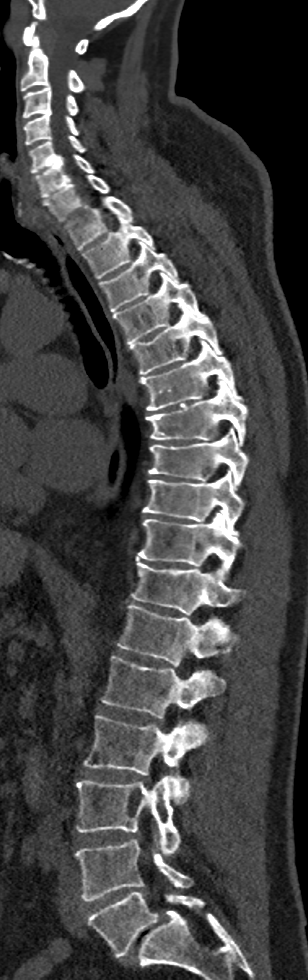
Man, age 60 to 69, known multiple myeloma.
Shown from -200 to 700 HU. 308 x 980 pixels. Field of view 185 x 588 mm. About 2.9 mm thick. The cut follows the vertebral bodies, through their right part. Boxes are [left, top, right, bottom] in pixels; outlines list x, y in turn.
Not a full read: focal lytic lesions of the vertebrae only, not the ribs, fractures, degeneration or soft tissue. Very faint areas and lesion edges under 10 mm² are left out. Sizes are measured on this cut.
Spine CT, sagittal reformat, conventional reconstruction; unenhanced low-dose dual-energy scan.
Vertebrae in view: C1 to L5.
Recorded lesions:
0.7 x 0.4 cm osteolytic lesion, at [137, 267, 143, 278]. 1.1 x 0.4 cm osteolytic lesion, in 2 parts (size of the first), [132, 311, 139, 328] and [142, 312, 151, 325]. Osteolytic lesion, 0.7 x 0.5 cm, at [147, 345, 157, 352]. 1.3 x 0.8 cm osteolytic lesion, at [166, 339, 183, 355]. Osteolytic lesion, 0.8 x 0.3 cm, at [156, 492, 161, 504]. 0.5 x 0.5 cm osteolytic lesion, at [195, 544, 202, 551]. 0.6 x 0.5 cm osteolytic lesion, at [147, 587, 155, 596]. Osteolytic lesion, 0.7 x 0.5 cm, at [91, 752, 98, 762]. Osteolytic lesion, 0.8 x 0.6 cm, at [124, 755, 133, 765]. Osteolytic lesion, 0.9 x 0.5 cm, at [92, 797, 100, 811]. Osteolytic lesion, 1.8 x 0.7 cm, at [127, 788, 139, 817].
Summary: eleven osteolytic lesions. The largest measures 1.8 x 0.7 cm.